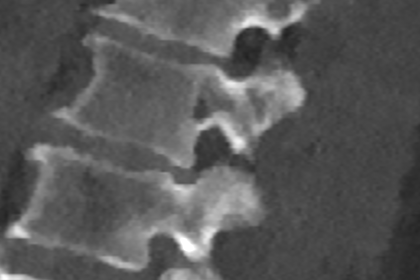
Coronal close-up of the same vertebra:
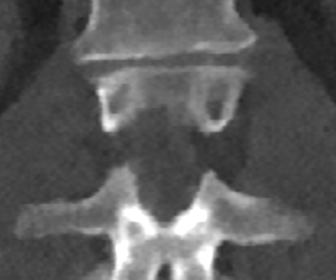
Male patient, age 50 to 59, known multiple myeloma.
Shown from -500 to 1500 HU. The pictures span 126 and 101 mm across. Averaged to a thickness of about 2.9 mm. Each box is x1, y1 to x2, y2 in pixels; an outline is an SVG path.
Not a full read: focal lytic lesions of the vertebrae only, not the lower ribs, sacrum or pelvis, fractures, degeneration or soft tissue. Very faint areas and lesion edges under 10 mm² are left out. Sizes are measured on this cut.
Two enlarged CT reformats of a vertebra, sagittal then coronal, virtual monoenergetic reconstruction at 40 keV; non-contrast, dual-layer spectral CT.
Lumbar spine.
Centered on L2. Also in view: L1, L3 and L4.
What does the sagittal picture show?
[{"label": "focal osteolytic lesion", "size": "1.2 x 0.6 cm", "location": "x1=192 y1=86 x2=215 y2=123"}]
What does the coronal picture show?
[{"label": "focal osteolytic lesion", "size": "1.1 x 0.5 cm", "location": "x1=206 y1=88 x2=226 y2=122"}]
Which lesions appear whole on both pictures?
The lesion at x1=192 y1=86 x2=215 y2=123 (sagittal) is the one at x1=206 y1=88 x2=226 y2=122 (coronal): 7 mm front to back, 6 mm side to side, 11 mm tall.